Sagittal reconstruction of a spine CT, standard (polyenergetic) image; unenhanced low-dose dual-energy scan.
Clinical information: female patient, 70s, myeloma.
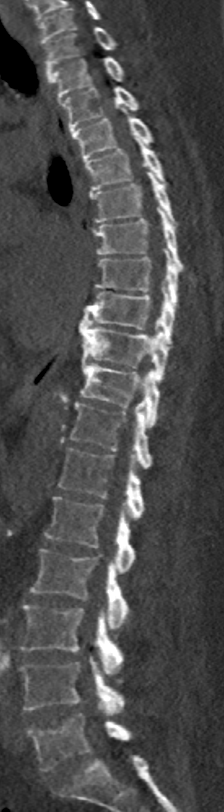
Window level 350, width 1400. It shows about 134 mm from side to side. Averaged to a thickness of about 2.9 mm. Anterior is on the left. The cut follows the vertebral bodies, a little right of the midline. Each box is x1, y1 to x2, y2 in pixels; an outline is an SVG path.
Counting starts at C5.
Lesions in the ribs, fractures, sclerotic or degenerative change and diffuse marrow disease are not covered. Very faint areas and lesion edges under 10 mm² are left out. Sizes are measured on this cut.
Vertebrae in view: C5 to L5.
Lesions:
[{"label": "focal lytic lesion", "size": "6 x 3 mm", "location": "x1=40 y1=5 x2=48 y2=10"},
{"label": "focal lytic lesion", "size": "5 x 4 mm", "location": "x1=49 y1=24 x2=55 y2=30"},
{"label": "focal lytic lesion", "size": "9 x 7 mm", "location": "x1=88 y1=99 x2=99 y2=112"},
{"label": "focal lytic lesion", "size": "7 x 3 mm", "location": "x1=91 y1=180 x2=100 y2=185"},
{"label": "focal lytic lesion", "size": "4 x 3 mm", "location": "x1=114 y1=165 x2=119 y2=171"},
{"label": "focal lytic lesion", "size": "7 x 4 mm", "location": "x1=130 y1=277 x2=139 y2=285"},
{"label": "focal lytic lesion", "size": "10 x 6 mm", "location": "x1=103 y1=310 x2=117 y2=320"},
{"label": "focal lytic lesion", "size": "11 x 6 mm", "location": "x1=126 y1=301 x2=137 y2=317"},
{"label": "focal lytic lesion", "size": "16 x 12 mm", "location": "x1=107 y1=333 x2=128 y2=354"},
{"label": "focal lytic lesion", "size": "6 x 4 mm", "location": "x1=100 y1=388 x2=108 y2=394"},
{"label": "focal lytic lesion", "size": "10 x 4 mm", "location": "x1=25 y1=632 x2=35 y2=647"}]